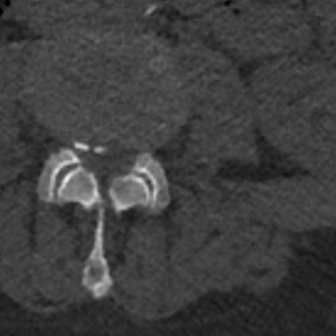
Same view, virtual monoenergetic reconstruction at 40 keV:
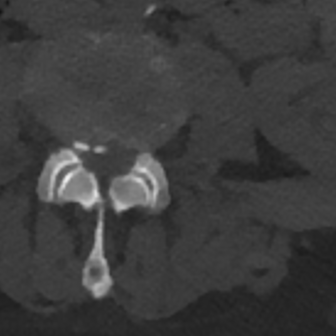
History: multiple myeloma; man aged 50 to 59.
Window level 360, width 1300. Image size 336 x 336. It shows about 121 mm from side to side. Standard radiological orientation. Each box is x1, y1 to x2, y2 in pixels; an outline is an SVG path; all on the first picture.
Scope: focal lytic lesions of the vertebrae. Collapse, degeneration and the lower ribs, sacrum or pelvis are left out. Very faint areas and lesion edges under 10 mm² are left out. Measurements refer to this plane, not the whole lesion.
Top picture: spine CT, axial close-up, standard (polyenergetic) image; non-contrast, dual-layer spectral CT.
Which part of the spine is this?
Region: lumbar spine.
Levels in the slice: L3 and L4.
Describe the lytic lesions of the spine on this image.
No lytic lesion was outlined on this cut.